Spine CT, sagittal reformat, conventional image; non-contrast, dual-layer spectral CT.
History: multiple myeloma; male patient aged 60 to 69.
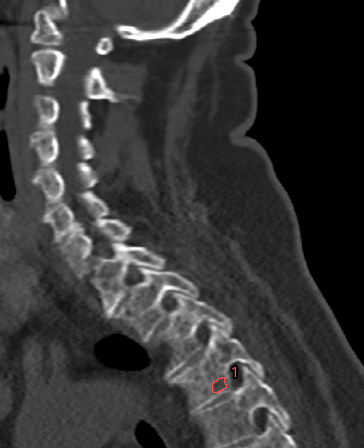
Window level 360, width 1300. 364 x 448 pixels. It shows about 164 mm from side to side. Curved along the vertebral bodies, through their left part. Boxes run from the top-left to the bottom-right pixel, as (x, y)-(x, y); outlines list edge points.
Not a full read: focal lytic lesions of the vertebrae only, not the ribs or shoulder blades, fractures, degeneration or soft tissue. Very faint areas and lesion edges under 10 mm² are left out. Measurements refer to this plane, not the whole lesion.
The image shows C1 to T6.
Vertebrae:
C1: (31, 8)-(110, 55)
C2: (31, 50)-(117, 101)
C3: (33, 96)-(91, 130)
C4: (31, 131)-(93, 166)
C5: (33, 163)-(97, 203)
C6: (44, 191)-(108, 242)
C7: (61, 218)-(130, 277)
T1: (92, 243)-(165, 317)
T2: (118, 269)-(197, 340)
T3: (155, 294)-(232, 376)
T4: (170, 325)-(264, 410)
T5: (196, 367)-(290, 447)
T6: (241, 416)-(297, 447)
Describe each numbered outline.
1. 7 x 4 mm lytic lesion, at (213, 378)-(225, 391).